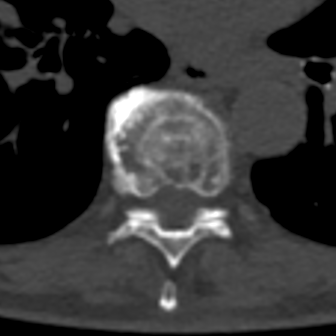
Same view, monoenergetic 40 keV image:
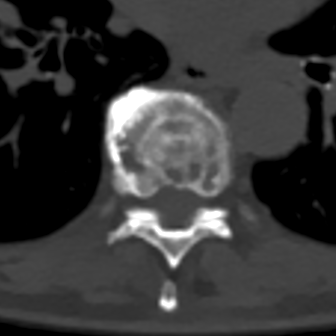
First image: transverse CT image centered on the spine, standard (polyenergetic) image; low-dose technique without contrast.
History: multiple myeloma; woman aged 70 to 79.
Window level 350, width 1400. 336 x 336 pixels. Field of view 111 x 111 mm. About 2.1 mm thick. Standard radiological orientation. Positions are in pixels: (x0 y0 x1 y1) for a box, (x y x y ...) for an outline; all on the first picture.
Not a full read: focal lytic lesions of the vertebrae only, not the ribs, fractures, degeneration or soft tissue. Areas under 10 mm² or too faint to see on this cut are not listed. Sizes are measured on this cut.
Region: thoracic spine.
Levels in the slice: T7, T8 and T9.
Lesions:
| Finding | Size | Location |
|---|---|---|
| lytic lesion | 14 x 6 mm | (118 140 145 172) |
| lytic lesion | 6 x 3 mm | (167 170 181 183) |
| lytic lesion | 6 x 4 mm | (188 164 199 179) |
| lytic lesion | 9 x 4 mm | (203 164 216 189) |